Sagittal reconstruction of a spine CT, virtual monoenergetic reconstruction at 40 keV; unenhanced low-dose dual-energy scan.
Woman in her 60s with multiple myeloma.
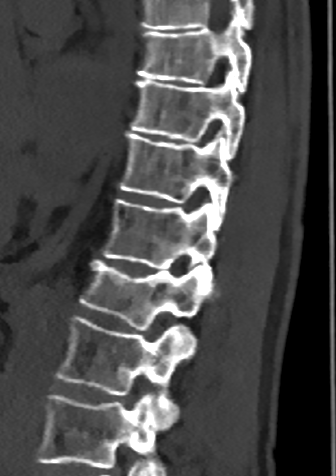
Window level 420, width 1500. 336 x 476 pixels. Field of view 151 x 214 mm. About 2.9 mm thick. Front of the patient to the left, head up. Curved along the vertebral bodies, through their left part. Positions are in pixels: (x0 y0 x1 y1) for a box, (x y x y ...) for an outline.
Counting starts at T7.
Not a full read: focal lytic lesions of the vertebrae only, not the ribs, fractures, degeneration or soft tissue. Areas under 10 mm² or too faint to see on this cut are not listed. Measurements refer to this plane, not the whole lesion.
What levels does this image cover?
Levels shown: T7 to L3.
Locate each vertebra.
T7: (144 0 252 28)
T8: (138 19 251 92)
T9: (132 73 244 158)
T10: (120 135 233 228)
T11: (103 200 215 280)
T12: (80 261 213 330)
L1: (56 318 196 427)
L2: (38 395 165 475)
L3: (127 461 146 475)
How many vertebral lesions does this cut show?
Seven focal osteolytic lesions.
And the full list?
- Focal osteolytic lesion, 0.6 x 0.3 cm, at (154 107 160 120).
- Focal osteolytic lesion, 0.9 x 0.7 cm, at (175 93 190 109).
- Focal osteolytic lesion, 1.5 x 1.2 cm, seen as 2 separate areas, of which the first was measured, outline (189 148 194 152 193 157 188 158 187 161 190 166 189 168 196 173 188 178 184 178 180 174 171 175 169 173 171 163 173 161 180 162 182 160 182 151) and (151 161 165 180).
- Focal osteolytic lesion, 1.2 x 0.7 cm, at (119 204 133 231).
- Focal osteolytic lesion, 0.6 x 0.3 cm, at (160 219 167 231).
- Focal osteolytic lesion, 1.6 x 1.0 cm, outline (88 342 97 345 96 356 92 358 92 363 89 366 83 366 85 373 80 375 71 364 75 358 76 348).
- Focal osteolytic lesion, 1.4 x 0.6 cm, at (54 425 66 454).